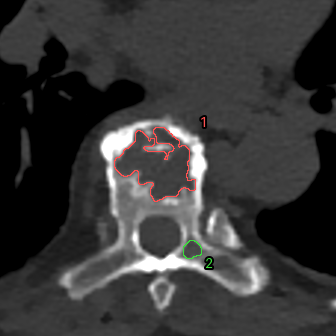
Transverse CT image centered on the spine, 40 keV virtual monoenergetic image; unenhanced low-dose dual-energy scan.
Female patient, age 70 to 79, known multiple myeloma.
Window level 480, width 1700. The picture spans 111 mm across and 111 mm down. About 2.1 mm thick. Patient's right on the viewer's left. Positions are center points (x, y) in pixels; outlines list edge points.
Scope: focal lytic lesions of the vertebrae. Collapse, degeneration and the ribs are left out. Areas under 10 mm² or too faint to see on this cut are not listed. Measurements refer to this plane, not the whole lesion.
Thoracic spine.
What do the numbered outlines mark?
1. 28 mm lytic lesion, outline (156, 128) (163, 128) (178, 141) (179, 148) (184, 146) (188, 150) (185, 177) (187, 181) (194, 180) (194, 188) (183, 186) (175, 195) (155, 200) (151, 194) (152, 181) (140, 183) (137, 169) (122, 174) (115, 161) (136, 141) (138, 131) (149, 142) (153, 139) (151, 145) (142, 148) (147, 152) (163, 152) (163, 159) (167, 160) (175, 148) (169, 142) (157, 141).
2. 6 mm lytic lesion, at center (192, 249).